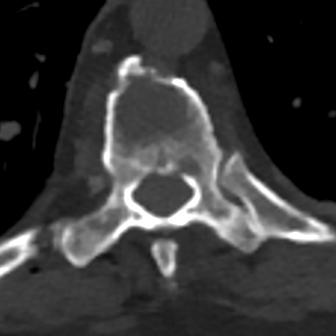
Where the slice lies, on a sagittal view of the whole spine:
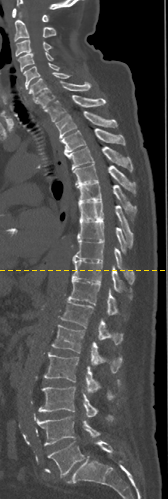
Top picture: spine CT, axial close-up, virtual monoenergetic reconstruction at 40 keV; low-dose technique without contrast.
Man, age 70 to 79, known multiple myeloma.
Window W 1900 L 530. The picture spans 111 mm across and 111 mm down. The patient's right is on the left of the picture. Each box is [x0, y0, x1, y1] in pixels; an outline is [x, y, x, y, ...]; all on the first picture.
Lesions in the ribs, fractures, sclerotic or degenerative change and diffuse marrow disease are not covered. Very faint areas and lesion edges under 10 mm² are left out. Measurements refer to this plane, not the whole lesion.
The slice cuts parts of T9 and T10.
Vertebra: [65, 58, 263, 264].
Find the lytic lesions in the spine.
- Focal osteolytic lesion, 26 mm, outline [132, 75, 147, 75, 155, 84, 174, 88, 186, 101, 186, 126, 161, 134, 145, 147, 138, 143, 122, 145, 116, 106, 130, 86, 129, 76].
- Focal osteolytic lesion, 8 mm, at [179, 158, 200, 175].